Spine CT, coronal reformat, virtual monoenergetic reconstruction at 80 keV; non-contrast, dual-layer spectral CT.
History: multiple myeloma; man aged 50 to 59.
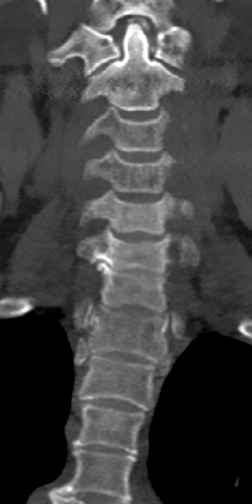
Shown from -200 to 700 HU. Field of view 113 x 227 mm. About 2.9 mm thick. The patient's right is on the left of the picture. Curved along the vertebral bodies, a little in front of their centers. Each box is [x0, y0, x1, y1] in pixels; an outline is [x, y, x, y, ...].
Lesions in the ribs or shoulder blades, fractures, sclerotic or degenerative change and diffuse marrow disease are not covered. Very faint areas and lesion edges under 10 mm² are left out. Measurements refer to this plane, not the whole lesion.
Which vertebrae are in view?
Vertebrae in view: C1 to T5.
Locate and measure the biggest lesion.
8 x 5 mm osteolytic lesion, at [142, 323, 155, 340].
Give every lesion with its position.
- 8 x 5 mm osteolytic lesion, at [142, 323, 155, 340].
- 6 x 5 mm osteolytic lesion, at [136, 389, 146, 401].
- 5 x 4 mm osteolytic lesion, at [88, 410, 96, 420].